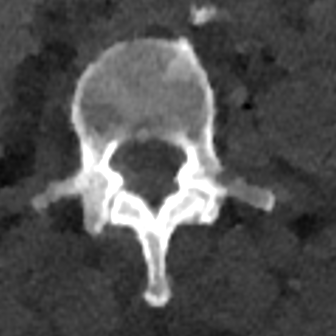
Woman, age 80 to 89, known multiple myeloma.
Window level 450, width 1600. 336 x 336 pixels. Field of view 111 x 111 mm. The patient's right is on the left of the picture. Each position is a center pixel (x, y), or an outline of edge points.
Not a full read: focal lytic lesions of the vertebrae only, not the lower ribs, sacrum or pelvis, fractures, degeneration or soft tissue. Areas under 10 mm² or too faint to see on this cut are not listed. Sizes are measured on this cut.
Axial CT slice, enlarged on the vertebra, monoenergetic 40 keV image; non-contrast, dual-layer spectral CT.
The slice lies in the lumbar spine.
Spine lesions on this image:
No lytic lesion is recorded on this cut.